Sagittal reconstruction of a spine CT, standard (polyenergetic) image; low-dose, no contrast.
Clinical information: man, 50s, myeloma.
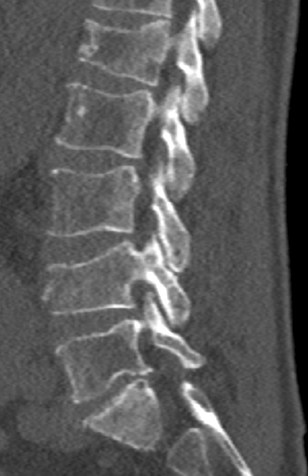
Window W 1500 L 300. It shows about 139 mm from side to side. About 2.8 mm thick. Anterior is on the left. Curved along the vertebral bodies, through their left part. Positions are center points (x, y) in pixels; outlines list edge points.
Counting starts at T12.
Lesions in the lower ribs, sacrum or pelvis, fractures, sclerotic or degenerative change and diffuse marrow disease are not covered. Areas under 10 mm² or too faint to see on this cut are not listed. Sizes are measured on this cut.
Levels shown: T12 to L5.
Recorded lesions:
Partly shown lytic lesion, at center (143, 3).
1.8 x 1.3 cm lytic lesion, at center (110, 47).
0.7 x 0.5 cm lytic lesion, at center (151, 69).
2.8 x 1.9 cm lytic lesion, outline (89, 93) (123, 99) (125, 141) (119, 146) (88, 145) (83, 141).
1.0 x 0.8 cm lytic lesion, at center (60, 182).
1.2 x 0.7 cm lytic lesion, in 3 parts (size of the first), center (92, 213), center (106, 184) and center (79, 200).
0.7 x 0.3 cm lytic lesion, at center (57, 290).
2.3 x 1.9 cm lytic lesion, outline (110, 335) (119, 335) (123, 338) (127, 347) (135, 354) (138, 367) (136, 369) (121, 367) (108, 378) (103, 379) (101, 372) (91, 362) (91, 348) (102, 341) (104, 337).